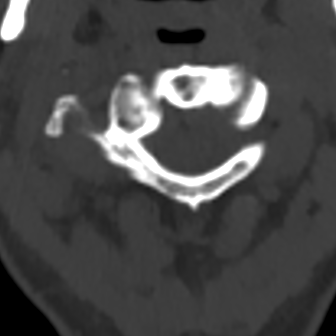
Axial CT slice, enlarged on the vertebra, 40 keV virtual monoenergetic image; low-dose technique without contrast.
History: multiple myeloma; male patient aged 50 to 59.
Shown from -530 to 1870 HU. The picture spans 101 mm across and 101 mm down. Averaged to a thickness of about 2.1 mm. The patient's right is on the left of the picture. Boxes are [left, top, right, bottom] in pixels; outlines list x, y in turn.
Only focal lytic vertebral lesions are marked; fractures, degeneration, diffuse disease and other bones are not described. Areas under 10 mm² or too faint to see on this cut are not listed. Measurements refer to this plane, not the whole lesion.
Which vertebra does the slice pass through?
Levels in the slice: C1 and C2.
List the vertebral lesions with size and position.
No lytic lesion was outlined on this cut.